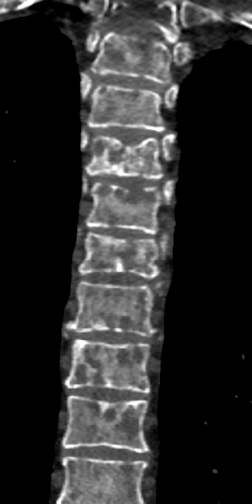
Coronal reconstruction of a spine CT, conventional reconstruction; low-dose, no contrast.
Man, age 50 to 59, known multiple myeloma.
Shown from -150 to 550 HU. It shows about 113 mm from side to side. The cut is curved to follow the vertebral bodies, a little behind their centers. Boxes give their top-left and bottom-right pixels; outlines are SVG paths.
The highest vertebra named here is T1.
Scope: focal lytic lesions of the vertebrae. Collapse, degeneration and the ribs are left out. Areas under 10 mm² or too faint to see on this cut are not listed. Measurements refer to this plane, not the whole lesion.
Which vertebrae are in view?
Levels shown: T1 to T10.
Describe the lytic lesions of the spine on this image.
Focal lytic lesion, partly visible, seen as 3 separate areas, outline M109 0H112L111 8L114 10L118 5L128 6L129 3L124 0H161L157 6L168 7L171 11L170 27L157 20L152 23L164 37V40H149L152 72L142 77L135 72L141 60L135 44L140 40L135 35H124L112 30L100 36L99 26L105 21Z, outline M83 15H92L95 19L86 31H74L76 37L83 39L81 42H70L60 30V26L51 22V19L58 17L66 18L74 22L88 18Z and x1=109 y1=51 x2=123 y2=63.
Focal lytic lesion, 11 mm, seen as 3 separate areas, of which the first was measured, x1=137 y1=152 x2=153 y2=172, x1=108 y1=149 x2=124 y2=163 and x1=93 y1=139 x2=109 y2=154.
Focal lytic lesion, 18 mm, seen as 2 separate areas, of which the first was measured, x1=115 y1=189 x2=153 y2=202 and x1=98 y1=184 x2=109 y2=194.
Focal lytic lesion, 9 mm, at x1=92 y1=260 x2=111 y2=268.
Focal lytic lesion, 20 mm, outline M113 247L117 251H123L127 247H133L135 252L130 258L136 263L146 264L150 271L146 273L137 267L127 269L122 258L111 254Z.
Focal lytic lesion, 19 mm, seen as 3 separate areas, of which the first was measured, x1=105 y1=316 x2=144 y2=331, x1=137 y1=292 x2=144 y2=303 and x1=139 y1=309 x2=147 y2=319.
Focal lytic lesion, 19 mm, seen as 2 separate areas, of which the first was measured, outline M86 345H88L90 349L99 346V349L95 353V359L101 365L103 383H94L93 381V377L98 370L85 358L83 348Z and x1=74 y1=365 x2=88 y2=383.
Focal lytic lesion, 8 mm, seen as 2 separate areas, of which the first was measured, x1=117 y1=350 x2=130 y2=366 and x1=133 y1=349 x2=142 y2=362.
Focal lytic lesion, 17 mm, seen as 3 separate areas, of which the first was measured, outline M115 405L120 406L113 410L117 413L125 412L130 409L135 411L138 420V431L135 435L128 436L125 431L116 427L120 420V415L118 413L113 419H107L104 416L105 412Z, x1=87 y1=403 x2=99 y2=415 and x1=86 y1=425 x2=96 y2=442.
Focal lytic lesion, 5 mm, at x1=68 y1=461 x2=73 y2=472.
Focal lytic lesion, 16 mm, at x1=120 y1=465 x2=134 y2=497.